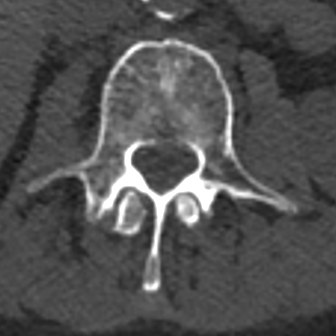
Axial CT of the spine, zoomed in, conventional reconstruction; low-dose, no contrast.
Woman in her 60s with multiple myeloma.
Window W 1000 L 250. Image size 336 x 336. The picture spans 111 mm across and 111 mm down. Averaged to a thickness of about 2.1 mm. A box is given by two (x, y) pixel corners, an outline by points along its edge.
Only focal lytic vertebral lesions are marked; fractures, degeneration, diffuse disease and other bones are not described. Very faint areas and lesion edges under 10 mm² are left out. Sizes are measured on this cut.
Lumbar spine.
Levels in the slice: L2 and L3.
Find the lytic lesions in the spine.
- 7 x 5 mm osteolytic lesion, at (113, 99)-(133, 117).
- 7 x 4 mm osteolytic lesion, at (190, 56)-(204, 76).
- 12 x 6 mm osteolytic lesion, outline (211, 98) (221, 98) (222, 101) (224, 123) (220, 132) (217, 131) (214, 119) (216, 110) (205, 107) (205, 102).